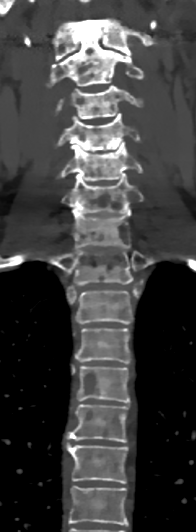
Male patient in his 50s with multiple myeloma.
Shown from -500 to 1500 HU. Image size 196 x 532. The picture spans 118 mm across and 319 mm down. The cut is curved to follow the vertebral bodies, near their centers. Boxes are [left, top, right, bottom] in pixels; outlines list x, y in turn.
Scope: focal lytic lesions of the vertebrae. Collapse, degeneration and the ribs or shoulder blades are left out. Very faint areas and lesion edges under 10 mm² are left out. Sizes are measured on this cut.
Spine CT, coronal reformat, virtual monoenergetic reconstruction at 40 keV; unenhanced low-dose dual-energy scan.
The image shows C1 to T8.
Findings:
- 9 x 5 mm lytic lesion, in 2 parts (size of the first), [78, 64, 90, 73] and [80, 74, 93, 80].
- 6 x 4 mm lytic lesion, at [77, 98, 84, 104].
- 7 x 5 mm lytic lesion, at [75, 131, 84, 140].
- 20 x 9 mm lytic lesion, at [90, 194, 121, 209].
- 6 x 3 mm lytic lesion, at [78, 233, 87, 237].
- 13 x 6 mm lytic lesion, at [118, 224, 128, 244].
- 5 x 3 mm lytic lesion, at [90, 259, 96, 266].
- 6 x 4 mm lytic lesion, in 2 parts (size of the first), [107, 263, 113, 272] and [114, 255, 121, 261].
- 5 x 4 mm lytic lesion, at [82, 311, 88, 318].
- 7 x 4 mm lytic lesion, at [119, 309, 125, 318].
- 8 x 6 mm lytic lesion, at [80, 347, 92, 357].
- 6 x 3 mm lytic lesion, at [118, 341, 123, 351].
- 14 x 8 mm lytic lesion, at [83, 373, 95, 394].
- 6 x 4 mm lytic lesion, at [86, 411, 92, 418].
- 5 x 3 mm lytic lesion, at [103, 429, 107, 436].
- 14 x 6 mm lytic lesion, at [112, 415, 121, 437].
- 8 x 5 mm lytic lesion, at [73, 506, 82, 519].